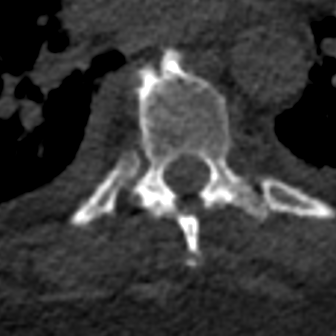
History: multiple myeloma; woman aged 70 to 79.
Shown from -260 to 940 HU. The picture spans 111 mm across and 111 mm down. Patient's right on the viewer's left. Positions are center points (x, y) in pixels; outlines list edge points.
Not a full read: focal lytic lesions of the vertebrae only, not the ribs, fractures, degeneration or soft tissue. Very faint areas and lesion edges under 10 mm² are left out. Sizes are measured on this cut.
Axial CT slice, enlarged on the vertebra, standard (polyenergetic) image; non-contrast, dual-layer spectral CT.
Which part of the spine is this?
Thoracic spine.
Levels in the slice: T7 and T8.
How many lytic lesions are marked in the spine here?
One osteolytic lesion.
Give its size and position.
1.1 x 0.5 cm osteolytic lesion, outline (167, 127) (170, 127) (176, 135) (183, 137) (182, 140) (175, 142) (175, 146) (150, 131).